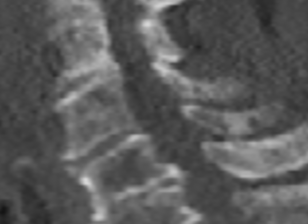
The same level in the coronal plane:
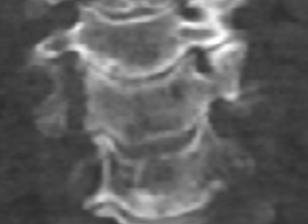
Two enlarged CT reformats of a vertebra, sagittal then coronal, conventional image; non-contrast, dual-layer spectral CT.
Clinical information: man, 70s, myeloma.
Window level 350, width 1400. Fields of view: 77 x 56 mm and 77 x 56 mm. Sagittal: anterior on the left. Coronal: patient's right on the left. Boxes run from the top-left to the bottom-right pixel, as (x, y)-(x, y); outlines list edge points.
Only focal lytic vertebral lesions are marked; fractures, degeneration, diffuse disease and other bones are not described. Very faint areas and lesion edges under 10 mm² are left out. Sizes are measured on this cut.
Region: cervical spine.
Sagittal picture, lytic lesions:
- Focal osteolytic lesion, 5 mm, at (92, 91)-(111, 105).
- Focal osteolytic lesion, 12 mm, outline (128, 149) (137, 150) (141, 182) (124, 184) (115, 189) (105, 186) (104, 179).
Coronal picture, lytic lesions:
Focal osteolytic lesion, 5 mm, at (150, 169)-(167, 182).
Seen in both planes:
The lesion at (103, 149)-(141, 189) (sagittal) is the one at (150, 169)-(167, 182) (coronal).